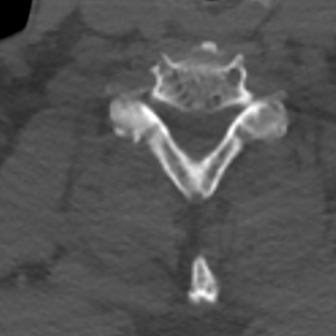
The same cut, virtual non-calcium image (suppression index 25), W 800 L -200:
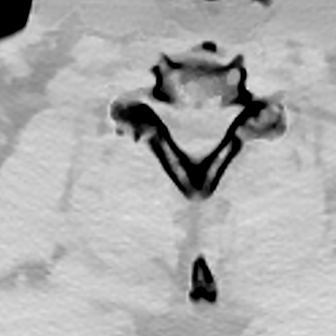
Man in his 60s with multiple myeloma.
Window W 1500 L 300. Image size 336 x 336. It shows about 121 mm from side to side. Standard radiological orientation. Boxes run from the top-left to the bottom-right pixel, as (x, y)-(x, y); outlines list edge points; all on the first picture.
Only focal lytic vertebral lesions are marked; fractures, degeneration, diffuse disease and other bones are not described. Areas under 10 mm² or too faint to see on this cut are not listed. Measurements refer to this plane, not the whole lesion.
First image: spine CT, axial close-up, conventional image; low-dose, no contrast.
The slice lies in the cervical and thoracic spine.
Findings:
- Osteolytic lesion, 6 x 5 mm, at (227, 69)-(240, 84).